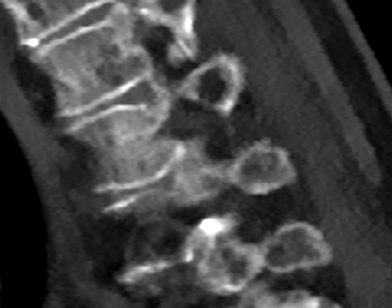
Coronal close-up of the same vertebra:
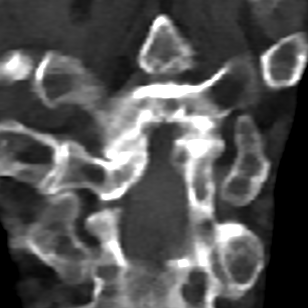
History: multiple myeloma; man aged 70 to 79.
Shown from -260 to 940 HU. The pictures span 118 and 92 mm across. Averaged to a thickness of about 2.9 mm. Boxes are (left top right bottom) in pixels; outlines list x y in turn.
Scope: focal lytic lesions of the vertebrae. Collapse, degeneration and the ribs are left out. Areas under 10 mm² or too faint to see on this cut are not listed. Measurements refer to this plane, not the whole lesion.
Sagittal and coronal CT close-ups of one vertebra, monoenergetic 40 keV image; non-contrast, dual-layer spectral CT.
Region: thoracic spine.
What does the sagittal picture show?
Partly visible focal osteolytic lesion, at (27 0 43 20). Focal osteolytic lesion, 12 x 8 mm, at (95 45 121 84). 8 x 7 mm focal osteolytic lesion, at (201 73 224 100).
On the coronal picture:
9 x 8 mm focal osteolytic lesion, at (212 78 241 107). Focal osteolytic lesion, 6 x 4 mm, at (98 266 116 278). 5 x 3 mm focal osteolytic lesion, at (100 286 114 301). 11 x 8 mm focal osteolytic lesion, at (180 270 207 305).
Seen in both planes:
Sagittal (201 73 224 100) matches coronal (212 78 241 107); AP 7 mm, transverse 9 mm, craniocaudal 9 mm.